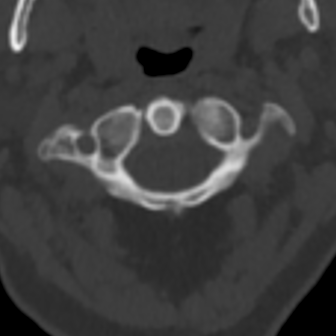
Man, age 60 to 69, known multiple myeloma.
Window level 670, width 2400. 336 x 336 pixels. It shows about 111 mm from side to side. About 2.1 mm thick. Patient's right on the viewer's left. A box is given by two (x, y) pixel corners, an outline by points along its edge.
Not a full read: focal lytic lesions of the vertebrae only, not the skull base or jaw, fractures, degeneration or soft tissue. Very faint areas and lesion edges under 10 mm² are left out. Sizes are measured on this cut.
Transverse CT image centered on the spine, conventional image; non-contrast, dual-layer spectral CT.
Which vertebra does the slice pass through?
The slice cuts parts of C1 and C2.
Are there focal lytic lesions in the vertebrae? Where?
No lytic lesion was outlined on this cut.